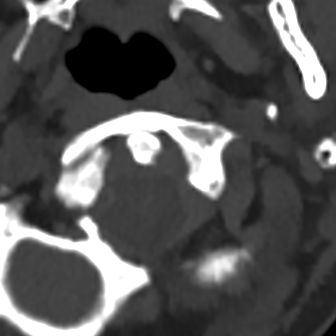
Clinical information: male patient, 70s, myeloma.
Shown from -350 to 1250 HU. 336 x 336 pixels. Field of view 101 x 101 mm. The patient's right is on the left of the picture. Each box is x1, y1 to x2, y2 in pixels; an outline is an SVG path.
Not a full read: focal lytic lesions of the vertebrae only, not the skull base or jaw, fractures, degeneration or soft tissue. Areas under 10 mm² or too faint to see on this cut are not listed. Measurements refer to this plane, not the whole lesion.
Transverse CT image centered on the spine, monoenergetic 40 keV image; unenhanced low-dose dual-energy scan.
The slice cuts parts of C1 and C2.
The vertebra's cross-section is at x1=62 y1=112 x2=230 y2=196.
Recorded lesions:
No focal lytic lesion is marked on this image.